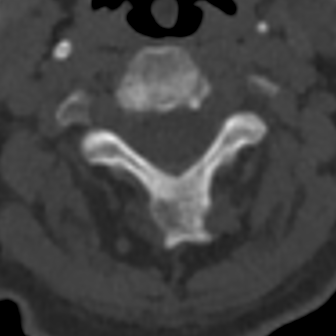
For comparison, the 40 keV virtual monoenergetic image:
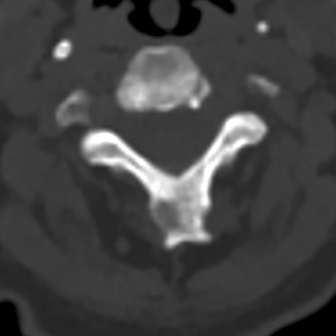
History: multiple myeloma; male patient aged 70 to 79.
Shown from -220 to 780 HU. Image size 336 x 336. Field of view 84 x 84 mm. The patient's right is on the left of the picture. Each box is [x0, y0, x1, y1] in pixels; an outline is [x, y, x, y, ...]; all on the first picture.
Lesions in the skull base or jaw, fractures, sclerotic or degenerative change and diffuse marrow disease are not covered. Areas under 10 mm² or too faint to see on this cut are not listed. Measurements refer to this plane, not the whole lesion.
First image: transverse CT image centered on the spine, monoenergetic 120 keV image; low-dose, no contrast.
Level: C2.
The vertebra's cross-section is at [56, 46, 278, 247].
Lesions:
No lytic lesion was outlined on this cut.